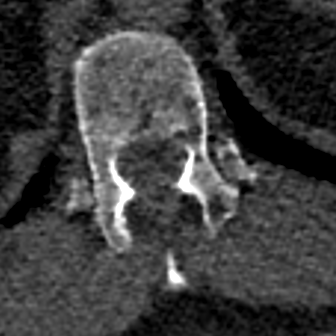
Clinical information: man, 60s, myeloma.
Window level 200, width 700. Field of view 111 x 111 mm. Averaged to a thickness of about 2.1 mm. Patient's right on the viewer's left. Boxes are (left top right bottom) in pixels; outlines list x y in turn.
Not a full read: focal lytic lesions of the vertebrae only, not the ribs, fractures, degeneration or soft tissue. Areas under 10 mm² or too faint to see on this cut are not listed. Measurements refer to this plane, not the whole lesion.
Axial CT of the spine, zoomed in, standard (polyenergetic) image; low-dose technique without contrast.
Thoracic spine.
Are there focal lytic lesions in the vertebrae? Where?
| Finding | Size | Location |
|---|---|---|
| focal osteolytic lesion | 0.6 x 0.4 cm | (185 124 199 140) |